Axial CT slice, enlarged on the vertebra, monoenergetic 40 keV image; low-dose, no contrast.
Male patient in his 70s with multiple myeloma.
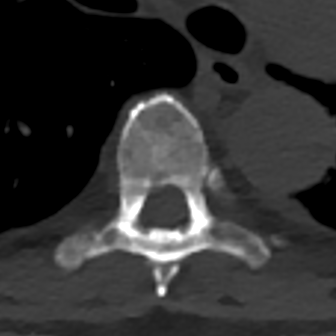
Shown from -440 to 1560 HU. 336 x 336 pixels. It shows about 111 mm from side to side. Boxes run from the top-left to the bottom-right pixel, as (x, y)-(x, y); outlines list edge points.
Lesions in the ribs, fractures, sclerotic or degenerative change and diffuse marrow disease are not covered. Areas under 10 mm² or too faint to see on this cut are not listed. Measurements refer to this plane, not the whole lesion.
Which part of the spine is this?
The slice lies in the thoracic spine.
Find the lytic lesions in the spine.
No lytic lesion is recorded on this cut.